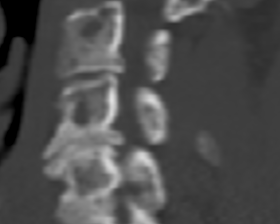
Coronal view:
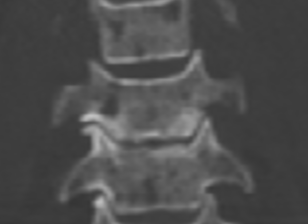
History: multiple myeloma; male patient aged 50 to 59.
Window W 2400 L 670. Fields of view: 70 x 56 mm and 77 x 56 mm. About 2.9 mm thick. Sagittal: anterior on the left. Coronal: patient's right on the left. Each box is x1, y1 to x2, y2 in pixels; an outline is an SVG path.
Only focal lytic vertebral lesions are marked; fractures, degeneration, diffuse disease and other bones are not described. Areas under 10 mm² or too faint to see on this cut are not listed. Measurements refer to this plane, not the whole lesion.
Sagittal and coronal CT close-ups of one vertebra, conventional image; unenhanced low-dose dual-energy scan.
Region: cervical spine.
Centered on C4. Also in view: C2, C3, C5 and C6.
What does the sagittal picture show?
- 5 x 3 mm focal osteolytic lesion, at x1=82 y1=20 x2=101 y2=36.
- 6 x 3 mm focal osteolytic lesion, at x1=74 y1=102 x2=85 y2=125.
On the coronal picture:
- 7 x 5 mm focal osteolytic lesion, at x1=96 y1=93 x2=118 y2=116.
- 6 x 4 mm focal osteolytic lesion, at x1=143 y1=180 x2=157 y2=202.
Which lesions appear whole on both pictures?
The lesion at x1=74 y1=102 x2=85 y2=125 (sagittal) is the one at x1=96 y1=93 x2=118 y2=116 (coronal): 3 mm front to back, 6 mm side to side, 6 mm tall.